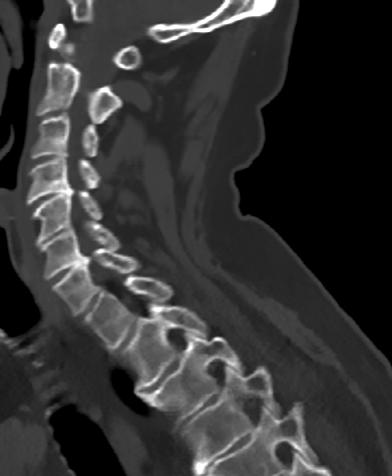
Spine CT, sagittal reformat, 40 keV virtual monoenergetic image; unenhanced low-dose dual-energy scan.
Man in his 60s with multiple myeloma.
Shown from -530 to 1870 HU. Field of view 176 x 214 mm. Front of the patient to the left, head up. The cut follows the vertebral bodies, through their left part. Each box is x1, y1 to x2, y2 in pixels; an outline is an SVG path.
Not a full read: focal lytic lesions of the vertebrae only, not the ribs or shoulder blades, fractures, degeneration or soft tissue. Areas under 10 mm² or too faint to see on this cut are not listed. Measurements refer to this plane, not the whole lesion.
Levels shown: C1 to T6.
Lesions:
- 11 mm osteolytic lesion, at x1=206 y1=425 x2=229 y2=444.
- 7 mm osteolytic lesion, at x1=248 y1=378 x2=262 y2=389.
- 7 mm osteolytic lesion, at x1=282 y1=420 x2=296 y2=433.